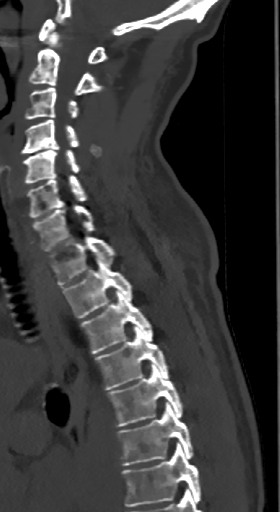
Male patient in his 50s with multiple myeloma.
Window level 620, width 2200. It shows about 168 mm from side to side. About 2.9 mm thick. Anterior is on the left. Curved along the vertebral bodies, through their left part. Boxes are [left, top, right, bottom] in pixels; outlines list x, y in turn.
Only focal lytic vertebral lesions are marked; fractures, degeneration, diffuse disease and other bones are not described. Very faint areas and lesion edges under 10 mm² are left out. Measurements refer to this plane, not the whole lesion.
Spine CT, sagittal reformat, virtual monoenergetic reconstruction at 40 keV; low-dose, no contrast.
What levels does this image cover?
The image shows C1 to T8.
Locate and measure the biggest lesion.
Focal osteolytic lesion, 14 x 9 mm, at [120, 397, 135, 419].
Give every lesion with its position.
Focal osteolytic lesion, 5 x 4 mm, at [33, 95, 40, 101].
Focal osteolytic lesion, 10 x 5 mm, at [38, 195, 45, 210].
Focal osteolytic lesion, 4 x 3 mm, at [45, 186, 50, 191].
Focal osteolytic lesion, 8 x 5 mm, at [56, 252, 68, 261].
Focal osteolytic lesion, 6 x 5 mm, at [122, 347, 130, 357].
Focal osteolytic lesion, 14 x 9 mm, at [120, 397, 135, 419].
Focal osteolytic lesion, 7 x 6 mm, at [139, 442, 148, 452].
Focal osteolytic lesion, 6 x 3 mm, at [148, 473, 152, 482].